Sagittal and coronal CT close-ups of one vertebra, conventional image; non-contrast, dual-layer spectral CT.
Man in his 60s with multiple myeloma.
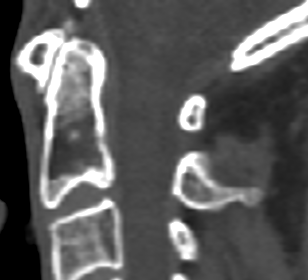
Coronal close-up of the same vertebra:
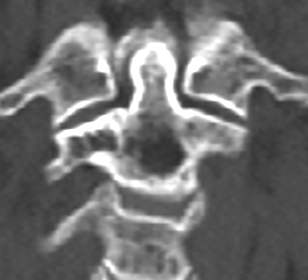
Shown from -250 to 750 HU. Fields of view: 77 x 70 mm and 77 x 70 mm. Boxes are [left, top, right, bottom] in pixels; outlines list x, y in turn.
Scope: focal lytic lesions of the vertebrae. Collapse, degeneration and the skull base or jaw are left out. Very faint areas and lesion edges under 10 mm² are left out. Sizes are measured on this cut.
Cervical spine.
The pictures are centered on C2. Also in view: C1 and C3.
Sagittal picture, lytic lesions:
Osteolytic lesion, 19 x 12 mm, outline [87, 114, 94, 117, 90, 133, 98, 158, 90, 164, 79, 161, 74, 171, 49, 178, 48, 159, 57, 130, 80, 121]; mean about 0 HU.
Osteolytic lesion, 12 x 4 mm, outline [106, 210, 110, 212, 112, 224, 113, 256, 107, 252, 99, 234, 99, 221].
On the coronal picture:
Osteolytic lesion, 15 x 11 mm, outline [147, 123, 170, 129, 184, 152, 183, 159, 169, 172, 158, 174, 150, 171, 141, 162, 141, 155, 126, 146, 126, 141, 136, 136]; mean about -10 HU.
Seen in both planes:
The lesion at [48, 114, 98, 179] (sagittal) is the one at [126, 123, 184, 174] (coronal): 13 mm front to back, 15 mm side to side, 16 mm tall.